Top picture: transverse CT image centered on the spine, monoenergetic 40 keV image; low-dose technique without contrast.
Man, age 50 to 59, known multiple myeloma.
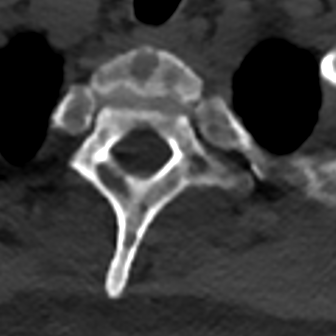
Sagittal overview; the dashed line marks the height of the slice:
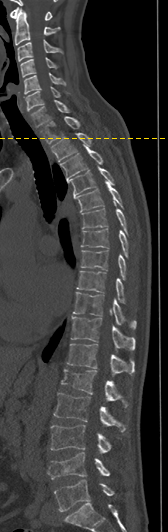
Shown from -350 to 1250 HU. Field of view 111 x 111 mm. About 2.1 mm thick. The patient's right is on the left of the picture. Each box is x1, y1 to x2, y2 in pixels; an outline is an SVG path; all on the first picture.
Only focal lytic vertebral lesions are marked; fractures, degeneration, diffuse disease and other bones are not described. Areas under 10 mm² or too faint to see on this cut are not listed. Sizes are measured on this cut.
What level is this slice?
The slice cuts parts of T1 and T2.
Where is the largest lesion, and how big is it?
Focal lytic lesion, 1.3 x 0.5 cm, outline M100 165L108 168L124 182L127 195L109 188L100 179L97 170Z.
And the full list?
Focal lytic lesion, 1.3 x 0.5 cm, outline M100 165L108 168L124 182L127 195L109 188L100 179L97 170Z.
Focal lytic lesion, 0.6 x 0.3 cm, at x1=193 y1=156 x2=208 y2=169.